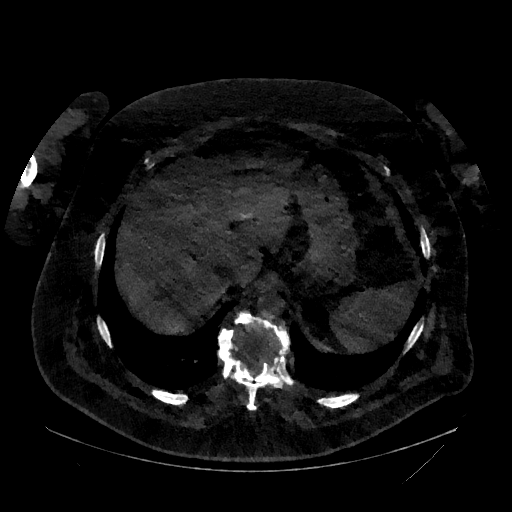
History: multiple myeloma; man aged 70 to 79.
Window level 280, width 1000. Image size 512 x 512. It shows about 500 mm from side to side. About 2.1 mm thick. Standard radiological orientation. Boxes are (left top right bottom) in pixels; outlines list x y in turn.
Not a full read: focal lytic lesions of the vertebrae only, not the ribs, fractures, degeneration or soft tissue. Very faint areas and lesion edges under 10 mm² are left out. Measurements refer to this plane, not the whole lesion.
CT, axial slice, full field of view, monoenergetic 40 keV image; low-dose, no contrast.
Thoracic spine.
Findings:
| Label | Size on this cut | Position |
|---|---|---|
| focal lytic lesion | 53 by 34 mm | outline (239 323 244 325 246 332 252 333 253 330 259 339 263 337 266 342 268 341 269 346 273 346 272 350 276 354 272 358 271 364 265 362 260 355 258 359 254 359 247 354 246 359 243 361 232 357 229 350 234 348 237 351 238 347 231 339 234 327) |